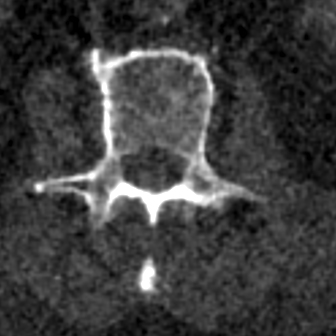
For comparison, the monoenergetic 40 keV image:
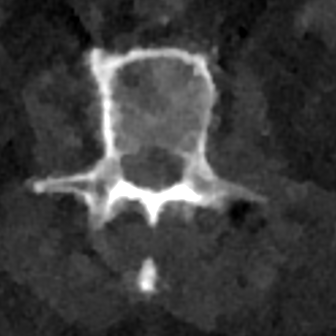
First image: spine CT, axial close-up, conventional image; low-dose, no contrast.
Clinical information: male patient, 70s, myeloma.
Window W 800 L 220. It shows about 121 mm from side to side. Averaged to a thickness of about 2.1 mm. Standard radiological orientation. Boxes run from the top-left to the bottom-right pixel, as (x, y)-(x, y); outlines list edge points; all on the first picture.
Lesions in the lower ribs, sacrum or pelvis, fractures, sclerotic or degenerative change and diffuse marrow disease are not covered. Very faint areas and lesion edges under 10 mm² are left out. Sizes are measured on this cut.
The slice lies in the lumbar spine.
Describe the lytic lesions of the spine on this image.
0.9 x 0.7 cm focal osteolytic lesion, at (119, 63)-(138, 87).
Total: one focal osteolytic lesion.